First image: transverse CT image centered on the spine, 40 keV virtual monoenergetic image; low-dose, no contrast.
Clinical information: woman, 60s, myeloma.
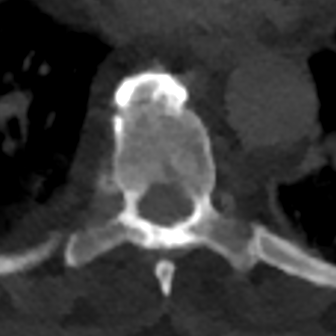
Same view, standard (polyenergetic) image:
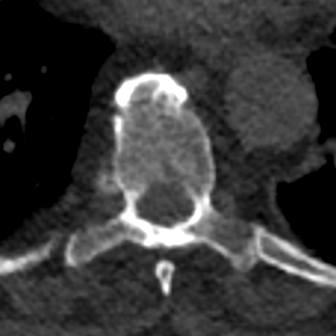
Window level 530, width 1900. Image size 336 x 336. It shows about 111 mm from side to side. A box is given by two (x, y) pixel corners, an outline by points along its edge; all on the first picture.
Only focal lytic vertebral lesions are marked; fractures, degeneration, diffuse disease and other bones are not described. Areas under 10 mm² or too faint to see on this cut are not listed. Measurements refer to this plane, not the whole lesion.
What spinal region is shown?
Region: thoracic spine.
The vertebra's cross-section is at (65, 71)-(256, 268).
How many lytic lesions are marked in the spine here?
One lytic lesion.
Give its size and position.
- Lytic lesion, 12 x 6 mm, outline (185, 142) (195, 142) (202, 146) (206, 162) (201, 174) (198, 173) (194, 154) (181, 146).